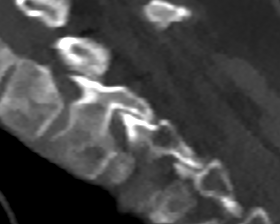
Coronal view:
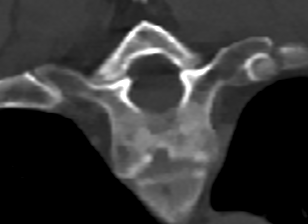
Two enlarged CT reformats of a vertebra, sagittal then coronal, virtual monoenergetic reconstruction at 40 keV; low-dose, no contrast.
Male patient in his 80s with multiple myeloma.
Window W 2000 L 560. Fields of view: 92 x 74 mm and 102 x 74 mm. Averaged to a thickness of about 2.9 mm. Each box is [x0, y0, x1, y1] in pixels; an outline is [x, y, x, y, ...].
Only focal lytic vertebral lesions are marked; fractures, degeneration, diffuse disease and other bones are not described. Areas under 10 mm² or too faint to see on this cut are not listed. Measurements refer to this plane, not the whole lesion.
Cervical and thoracic spine.
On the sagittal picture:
0.8 x 0.5 cm focal osteolytic lesion, at [79, 147, 101, 161].
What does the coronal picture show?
Focal osteolytic lesion, 0.5 x 0.3 cm, at [118, 146, 128, 160].
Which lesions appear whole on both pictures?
The lesion at [79, 147, 101, 161] (sagittal) is the one at [118, 146, 128, 160] (coronal).